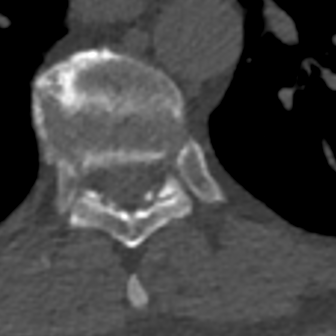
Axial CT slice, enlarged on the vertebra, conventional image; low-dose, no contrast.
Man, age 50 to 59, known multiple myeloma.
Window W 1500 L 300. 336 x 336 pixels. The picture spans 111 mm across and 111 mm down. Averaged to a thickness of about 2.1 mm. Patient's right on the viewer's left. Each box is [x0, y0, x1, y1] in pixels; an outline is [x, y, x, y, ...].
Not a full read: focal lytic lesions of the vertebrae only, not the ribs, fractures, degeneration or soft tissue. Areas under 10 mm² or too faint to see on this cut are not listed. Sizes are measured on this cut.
The slice lies in the thoracic spine.
The slice cuts parts of T7, T8 and T9.
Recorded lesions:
No lytic lesion was outlined on this cut.